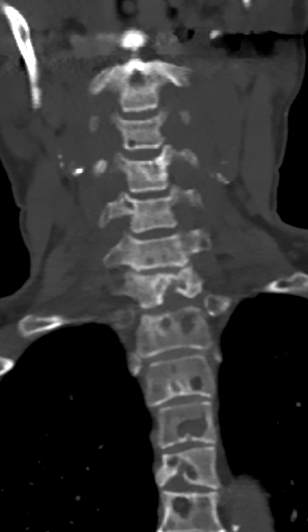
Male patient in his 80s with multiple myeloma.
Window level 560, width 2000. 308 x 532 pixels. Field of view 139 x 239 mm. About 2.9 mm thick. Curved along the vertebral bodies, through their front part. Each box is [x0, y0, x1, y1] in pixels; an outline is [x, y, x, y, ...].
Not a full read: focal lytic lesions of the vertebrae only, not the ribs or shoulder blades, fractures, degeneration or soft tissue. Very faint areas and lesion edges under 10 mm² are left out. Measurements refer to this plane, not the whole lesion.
Coronal CT reformat of the spine, monoenergetic 40 keV image; non-contrast, dual-layer spectral CT.
Levels shown: C1 to T5.
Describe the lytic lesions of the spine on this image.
| Label | Size on this cut | Position |
|---|---|---|
| lytic lesion | 8 by 6 mm | [128, 71, 144, 84] |
| lytic lesion | 9 by 5 mm | [167, 280, 185, 290] |
| lytic lesion | 5 by 4 mm | [161, 318, 170, 327] |
| lytic lesion | 10 by 7 mm | [180, 313, 194, 333] |
| lytic lesion | 6 by 5 mm | [190, 376, 202, 389] |
| lytic lesion | 15 by 9 mm | outline [202, 416, 204, 416, 207, 424, 202, 435, 191, 435, 188, 432, 183, 435, 178, 435, 178, 424, 184, 420, 196, 419] |
| lytic lesion | 9 by 5 mm | in 2 parts (size of the first), [181, 464, 196, 478] and [167, 457, 176, 466] |
| lytic lesion | 10 by 8 mm | [173, 498, 192, 516] |